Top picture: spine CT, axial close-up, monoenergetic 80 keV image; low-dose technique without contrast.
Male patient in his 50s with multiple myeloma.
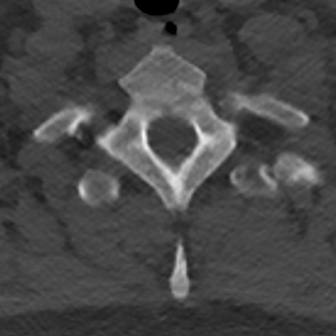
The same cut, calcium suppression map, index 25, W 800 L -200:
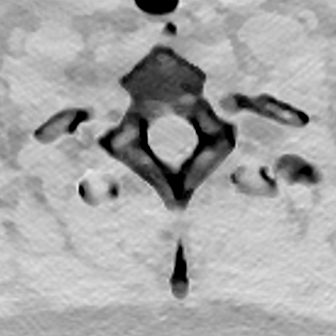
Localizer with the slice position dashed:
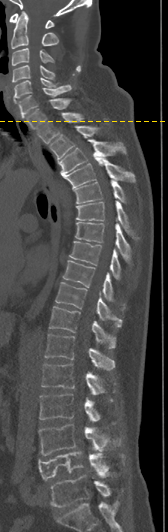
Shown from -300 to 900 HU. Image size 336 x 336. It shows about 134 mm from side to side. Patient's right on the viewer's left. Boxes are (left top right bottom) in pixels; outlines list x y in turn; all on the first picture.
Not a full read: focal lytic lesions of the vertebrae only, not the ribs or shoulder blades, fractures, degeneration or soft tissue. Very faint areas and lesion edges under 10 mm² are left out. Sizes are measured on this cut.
Levels in the slice: C7, T1 and T2.
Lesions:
No lytic lesion is recorded on this cut.